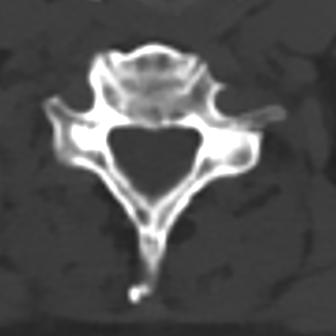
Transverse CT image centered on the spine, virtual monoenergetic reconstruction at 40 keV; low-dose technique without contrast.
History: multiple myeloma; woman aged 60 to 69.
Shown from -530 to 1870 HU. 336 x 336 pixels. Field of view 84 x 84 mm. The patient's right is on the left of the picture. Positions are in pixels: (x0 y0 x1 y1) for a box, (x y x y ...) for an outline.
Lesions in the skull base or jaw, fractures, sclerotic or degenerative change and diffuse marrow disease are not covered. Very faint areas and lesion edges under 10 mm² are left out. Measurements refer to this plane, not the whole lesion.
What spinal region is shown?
Region: cervical spine.
The slice cuts parts of C5 and C6.
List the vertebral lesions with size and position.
No lytic lesion was outlined on this cut.